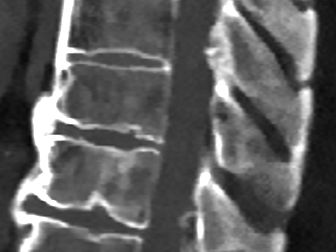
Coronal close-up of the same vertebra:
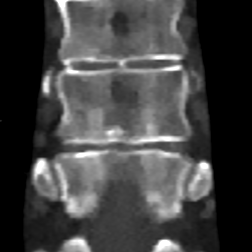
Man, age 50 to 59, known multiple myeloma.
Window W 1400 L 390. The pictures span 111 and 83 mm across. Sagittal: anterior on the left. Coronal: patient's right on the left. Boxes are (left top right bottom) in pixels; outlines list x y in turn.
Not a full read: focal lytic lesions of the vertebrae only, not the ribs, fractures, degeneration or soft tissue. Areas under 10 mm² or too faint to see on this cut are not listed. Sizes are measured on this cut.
Spine CT, one level in sagittal and coronal reformats, 40 keV virtual monoenergetic image; low-dose technique without contrast.
Thoracic spine.
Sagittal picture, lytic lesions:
- Partly shown focal lytic lesion, at (71 0 99 46).
- 7 x 3 mm focal lytic lesion, at (160 15 170 35).
- 9 x 5 mm focal lytic lesion, at (142 86 161 108).
- 8 x 4 mm focal lytic lesion, at (59 146 81 160).
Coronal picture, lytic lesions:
- 8 x 6 mm focal lytic lesion, at (111 11 128 34).
- 11 x 7 mm focal lytic lesion, at (111 81 137 108).
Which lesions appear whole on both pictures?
The lesion at (160 15 170 35) (sagittal) is the one at (111 11 128 34) (coronal): 3 mm front to back, 6 mm side to side, 8 mm tall.
Sagittal (142 86 161 108) matches coronal (111 81 137 108); AP 6 mm, transverse 9 mm, craniocaudal 9 mm.